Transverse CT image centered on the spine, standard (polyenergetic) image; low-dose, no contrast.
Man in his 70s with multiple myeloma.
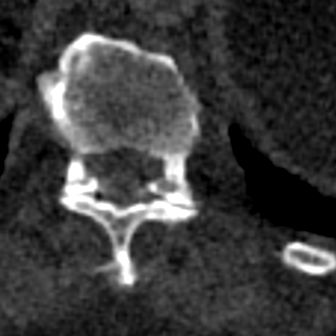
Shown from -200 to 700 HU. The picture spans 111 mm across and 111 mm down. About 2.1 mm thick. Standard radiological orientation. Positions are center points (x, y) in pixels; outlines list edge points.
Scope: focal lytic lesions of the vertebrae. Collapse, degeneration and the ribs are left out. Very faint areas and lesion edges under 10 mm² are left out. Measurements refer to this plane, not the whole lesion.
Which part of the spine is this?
The slice lies in the thoracic spine.
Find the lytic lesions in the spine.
Lytic lesion, 10 x 8 mm, at center (113, 114).